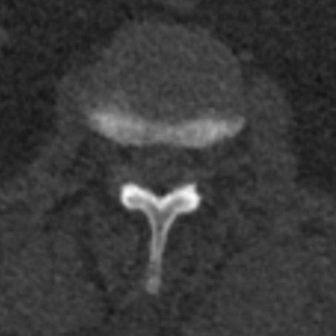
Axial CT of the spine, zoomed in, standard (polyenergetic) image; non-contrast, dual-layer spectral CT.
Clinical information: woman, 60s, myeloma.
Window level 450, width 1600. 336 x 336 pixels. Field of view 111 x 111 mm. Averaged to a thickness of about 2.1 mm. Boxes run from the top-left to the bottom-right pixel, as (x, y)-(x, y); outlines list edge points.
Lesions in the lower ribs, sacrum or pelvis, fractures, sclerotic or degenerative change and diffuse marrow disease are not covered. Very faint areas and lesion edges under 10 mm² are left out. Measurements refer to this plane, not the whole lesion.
Lumbar spine.
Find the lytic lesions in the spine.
No lytic lesion is recorded on this cut.